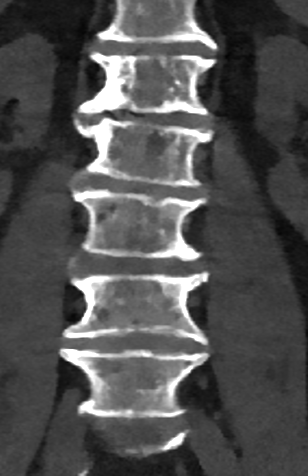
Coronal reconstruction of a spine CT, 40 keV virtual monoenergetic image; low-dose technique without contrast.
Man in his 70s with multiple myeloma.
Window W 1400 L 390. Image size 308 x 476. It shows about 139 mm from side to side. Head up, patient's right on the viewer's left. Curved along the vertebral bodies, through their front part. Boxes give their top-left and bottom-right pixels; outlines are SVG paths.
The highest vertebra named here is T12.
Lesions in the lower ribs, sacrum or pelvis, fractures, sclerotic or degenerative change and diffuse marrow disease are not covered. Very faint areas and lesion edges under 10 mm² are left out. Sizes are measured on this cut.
Levels shown: T12 to L5.
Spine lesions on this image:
14 x 9 mm focal lytic lesion, at x1=145 y1=130 x2=167 y2=160.
6 x 3 mm focal lytic lesion, at x1=97 y1=212 x2=105 y2=222.
6 x 5 mm focal lytic lesion, at x1=97 y1=309 x2=107 y2=321.